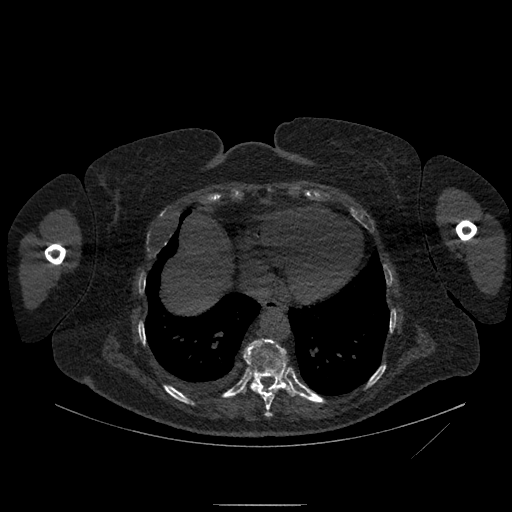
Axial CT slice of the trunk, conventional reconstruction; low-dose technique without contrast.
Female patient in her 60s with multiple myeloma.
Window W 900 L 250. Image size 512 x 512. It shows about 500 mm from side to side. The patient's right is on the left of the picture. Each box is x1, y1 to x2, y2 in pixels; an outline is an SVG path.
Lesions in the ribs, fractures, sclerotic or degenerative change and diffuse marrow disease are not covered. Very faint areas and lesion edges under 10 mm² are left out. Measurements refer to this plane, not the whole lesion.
Thoracic spine.
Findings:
- Focal lytic lesion, 18 by 9 mm, at x1=261 y1=343 x2=278 y2=354.